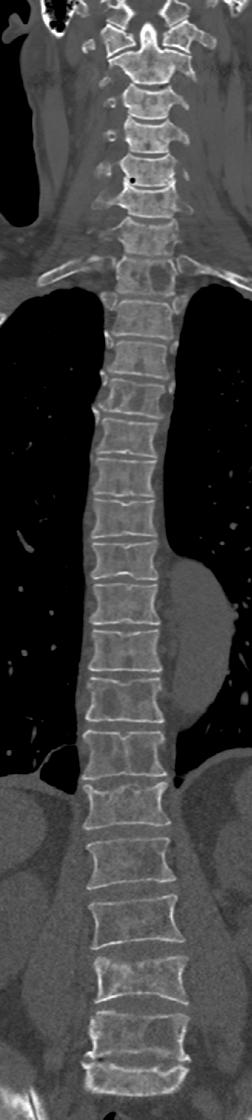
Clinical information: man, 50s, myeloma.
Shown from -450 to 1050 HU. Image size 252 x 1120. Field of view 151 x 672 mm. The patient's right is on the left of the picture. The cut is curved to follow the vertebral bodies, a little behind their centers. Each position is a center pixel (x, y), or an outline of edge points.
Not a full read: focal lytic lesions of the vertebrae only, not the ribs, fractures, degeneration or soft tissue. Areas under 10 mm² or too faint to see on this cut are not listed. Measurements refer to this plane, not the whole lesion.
Spine CT, coronal reformat, conventional reconstruction; low-dose technique without contrast.
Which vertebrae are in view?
Levels shown: C1 to L5.
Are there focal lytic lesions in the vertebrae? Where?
6 x 4 mm focal lytic lesion, at center (159, 196).
8 x 4 mm focal lytic lesion, at center (113, 232).
18 x 13 mm focal lytic lesion, at center (159, 276).
6 x 5 mm focal lytic lesion, at center (138, 366).
16 x 9 mm focal lytic lesion, in 2 parts (size of the first), center (136, 398) and center (119, 394).
6 x 3 mm focal lytic lesion, at center (139, 528).
5 x 3 mm focal lytic lesion, at center (138, 614).
8 x 6 mm focal lytic lesion, at center (128, 662).
18 x 12 mm focal lytic lesion, at center (110, 702).
16 x 14 mm focal lytic lesion, at center (139, 693).
8 x 5 mm focal lytic lesion, at center (134, 714).
9 x 8 mm focal lytic lesion, at center (118, 764).
23 x 15 mm focal lytic lesion, at center (141, 754).
6 x 3 mm focal lytic lesion, at center (129, 794).
8 x 6 mm focal lytic lesion, at center (129, 873).
24 x 12 mm focal lytic lesion, at center (152, 859).
22 x 14 mm focal lytic lesion, at center (109, 928).
6 x 3 mm focal lytic lesion, at center (138, 914).
19 x 9 mm focal lytic lesion, at center (160, 918).
14 x 5 mm focal lytic lesion, at center (107, 982).
11 x 6 mm focal lytic lesion, at center (140, 986).
6 x 5 mm focal lytic lesion, at center (116, 1034).
8 x 5 mm focal lytic lesion, at center (132, 1026).
21 x 18 mm focal lytic lesion, outline (166, 1018) (170, 1020) (169, 1024) (171, 1025) (173, 1031) (173, 1048) (171, 1046) (147, 1046) (142, 1038) (145, 1035) (148, 1025) (154, 1019).